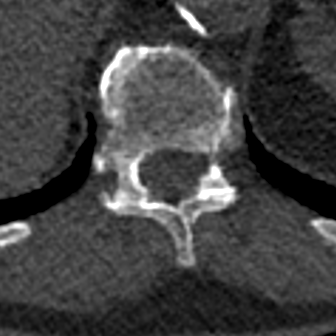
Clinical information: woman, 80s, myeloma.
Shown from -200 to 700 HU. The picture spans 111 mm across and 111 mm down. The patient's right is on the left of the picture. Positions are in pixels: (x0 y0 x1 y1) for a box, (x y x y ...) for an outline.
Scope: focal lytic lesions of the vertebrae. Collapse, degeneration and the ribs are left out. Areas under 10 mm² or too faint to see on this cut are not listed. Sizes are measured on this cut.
Spine CT, axial close-up, standard (polyenergetic) image; unenhanced low-dose dual-energy scan.
The slice lies in the thoracic spine.
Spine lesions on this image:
No lytic lesion is recorded on this cut.